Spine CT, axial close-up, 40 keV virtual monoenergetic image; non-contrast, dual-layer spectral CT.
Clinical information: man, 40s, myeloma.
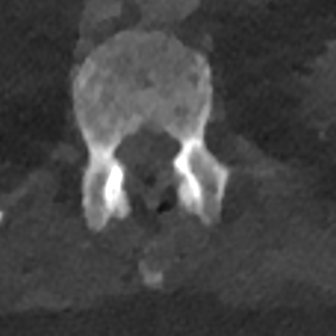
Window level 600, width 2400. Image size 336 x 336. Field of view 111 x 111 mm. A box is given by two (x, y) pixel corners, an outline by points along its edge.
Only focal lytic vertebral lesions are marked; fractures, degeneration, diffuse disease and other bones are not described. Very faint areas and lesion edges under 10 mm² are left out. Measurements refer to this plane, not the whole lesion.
Region: thoracic and lumbar spine.
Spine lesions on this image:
No lytic lesion was outlined on this cut.